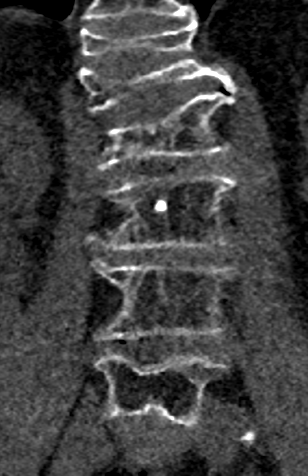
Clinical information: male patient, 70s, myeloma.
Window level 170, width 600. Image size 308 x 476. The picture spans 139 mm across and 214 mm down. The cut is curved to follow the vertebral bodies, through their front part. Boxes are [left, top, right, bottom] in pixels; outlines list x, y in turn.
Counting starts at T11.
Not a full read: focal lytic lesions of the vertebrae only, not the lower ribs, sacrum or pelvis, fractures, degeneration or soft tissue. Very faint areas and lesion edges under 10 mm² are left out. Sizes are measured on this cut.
Coronal CT reformat of the spine, conventional image; non-contrast, dual-layer spectral CT.
Vertebrae in view: T11 to L5.
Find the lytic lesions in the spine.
Lytic lesion, partly visible, at [143, 0, 159, 7]. Lytic lesion, 7 mm, at [90, 39, 105, 48]. 4 mm lytic lesion, at [124, 133, 131, 139]. 11 mm lytic lesion, seen as 2 separate areas, of which the first was measured, [176, 128, 194, 148] and [141, 130, 168, 145]. Lytic lesion, 22 mm, seen as 3 separate areas, of which the first was measured, outline [200, 183, 209, 183, 212, 186, 212, 195, 207, 196, 198, 209, 200, 216, 205, 218, 204, 221, 214, 222, 214, 228, 212, 229, 194, 229, 194, 227, 201, 226, 194, 223, 197, 220, 196, 219, 187, 218, 185, 215, 185, 213, 198, 208, 195, 194, 199, 190, 198, 185], [166, 186, 184, 237] and [140, 202, 155, 229]. Lytic lesion, 6 mm, at [111, 272, 123, 279]. 27 mm lytic lesion, at [135, 271, 158, 329]. 42 mm lytic lesion, outline [110, 362, 124, 364, 140, 376, 165, 371, 179, 372, 194, 384, 192, 403, 177, 415, 161, 401, 147, 402, 136, 409, 122, 407, 117, 402, 117, 380, 109, 369].
In all, eight lytic lesions on this image.